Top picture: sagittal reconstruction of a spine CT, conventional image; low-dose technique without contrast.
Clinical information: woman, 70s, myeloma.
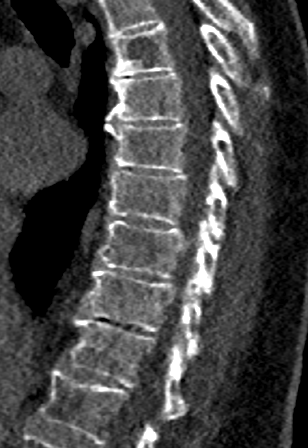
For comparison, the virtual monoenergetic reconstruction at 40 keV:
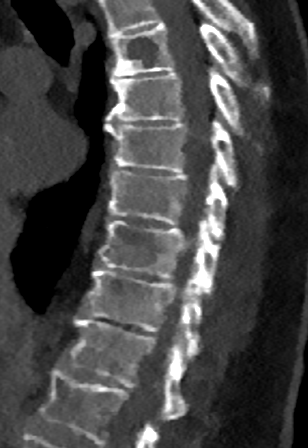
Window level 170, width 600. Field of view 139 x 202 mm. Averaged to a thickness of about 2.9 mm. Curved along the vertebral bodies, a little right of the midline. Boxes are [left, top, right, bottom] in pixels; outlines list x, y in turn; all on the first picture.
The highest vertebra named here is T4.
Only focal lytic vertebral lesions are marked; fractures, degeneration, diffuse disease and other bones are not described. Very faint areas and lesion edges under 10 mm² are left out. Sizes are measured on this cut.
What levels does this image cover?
Vertebrae in view: T4 to L1.
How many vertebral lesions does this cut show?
Four osteolytic lesions.
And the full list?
1.6 x 1.3 cm osteolytic lesion, at [127, 37, 158, 67].
1.6 x 0.5 cm osteolytic lesion, at [122, 234, 154, 245].
0.5 x 0.3 cm osteolytic lesion, at [112, 280, 121, 288].
1.6 x 1.0 cm osteolytic lesion, outline [56, 379, 60, 379, 68, 385, 68, 391, 66, 393, 68, 399, 81, 400, 79, 405, 57, 405, 57, 401, 60, 398, 56, 388].